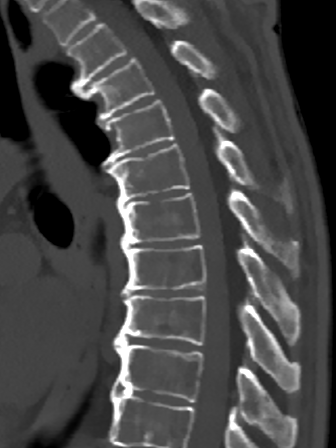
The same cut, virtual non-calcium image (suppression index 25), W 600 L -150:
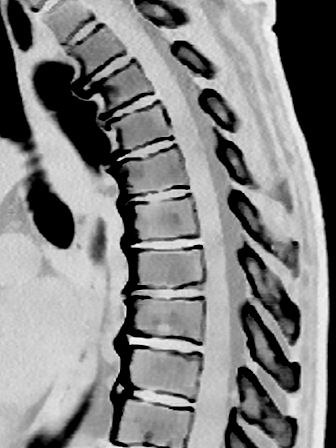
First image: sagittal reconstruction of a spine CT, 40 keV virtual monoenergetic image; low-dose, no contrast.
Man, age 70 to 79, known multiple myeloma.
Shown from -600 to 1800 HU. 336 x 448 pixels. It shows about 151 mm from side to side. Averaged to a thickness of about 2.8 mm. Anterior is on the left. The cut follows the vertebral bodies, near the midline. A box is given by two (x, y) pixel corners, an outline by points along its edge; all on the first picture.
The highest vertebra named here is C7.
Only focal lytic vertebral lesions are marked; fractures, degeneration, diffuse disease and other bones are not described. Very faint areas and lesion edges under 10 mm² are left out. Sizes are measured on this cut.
Vertebrae in view: C7 to T10.
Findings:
[{"label": "focal osteolytic lesion", "size": "16 mm", "location": "(121, 401)-(134, 434)"}]